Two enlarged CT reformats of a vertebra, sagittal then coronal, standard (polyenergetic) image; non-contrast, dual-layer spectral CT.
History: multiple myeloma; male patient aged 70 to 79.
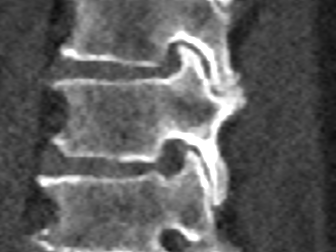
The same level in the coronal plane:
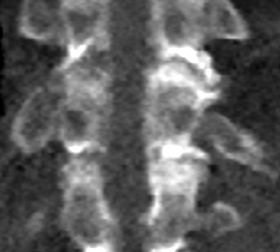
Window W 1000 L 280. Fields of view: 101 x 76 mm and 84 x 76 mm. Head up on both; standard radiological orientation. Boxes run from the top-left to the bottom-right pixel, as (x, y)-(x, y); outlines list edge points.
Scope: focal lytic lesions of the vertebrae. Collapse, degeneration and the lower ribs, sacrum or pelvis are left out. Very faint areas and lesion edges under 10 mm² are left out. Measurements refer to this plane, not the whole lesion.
Region: thoracic and lumbar spine.
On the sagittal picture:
| Finding | Size | Location |
|---|---|---|
| lytic lesion | 6 by 5 mm | (191, 5)-(209, 24) |
| lytic lesion | 9 by 5 mm | (180, 103)-(209, 120) |
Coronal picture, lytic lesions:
| Finding | Size | Location |
|---|---|---|
| lytic lesion | 6 by 3 mm | (71, 11)-(86, 26) |
| lytic lesion | 6 by 5 mm | (165, 13)-(183, 33) |
| lytic lesion | 6 by 4 mm | (67, 111)-(82, 128) |
| lytic lesion | 7 by 4 mm | (172, 109)-(190, 128) |
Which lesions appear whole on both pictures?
The lesion at (191, 5)-(209, 24) (sagittal) is the one at (165, 13)-(183, 33) (coronal): 6 mm front to back, 6 mm side to side, 6 mm tall.
The lesion at (180, 103)-(209, 120) (sagittal) is the one at (172, 109)-(190, 128) (coronal): 9 mm front to back, 6 mm side to side, 6 mm tall.